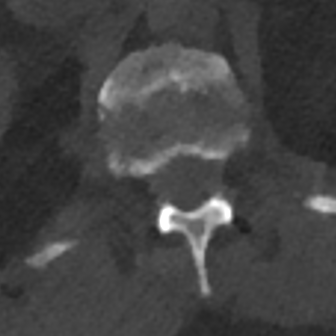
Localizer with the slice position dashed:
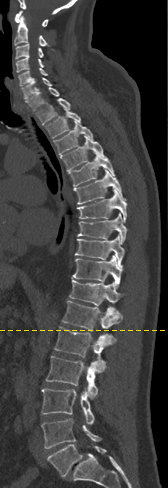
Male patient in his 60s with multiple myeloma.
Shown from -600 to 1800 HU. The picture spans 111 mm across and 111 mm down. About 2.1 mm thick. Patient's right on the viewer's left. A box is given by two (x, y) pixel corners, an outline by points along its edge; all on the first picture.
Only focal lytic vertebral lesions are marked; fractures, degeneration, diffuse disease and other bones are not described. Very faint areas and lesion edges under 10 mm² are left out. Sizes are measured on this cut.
First image: axial CT of the spine, zoomed in, monoenergetic 40 keV image; unenhanced low-dose dual-energy scan.
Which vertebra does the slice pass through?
The slice cuts parts of T12 and L1.
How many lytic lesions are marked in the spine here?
No focal lytic lesion is marked on this image.